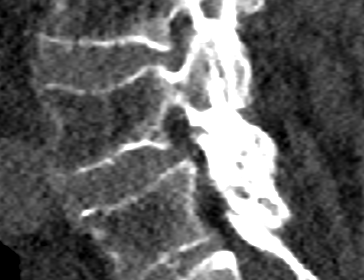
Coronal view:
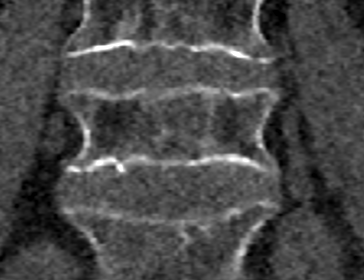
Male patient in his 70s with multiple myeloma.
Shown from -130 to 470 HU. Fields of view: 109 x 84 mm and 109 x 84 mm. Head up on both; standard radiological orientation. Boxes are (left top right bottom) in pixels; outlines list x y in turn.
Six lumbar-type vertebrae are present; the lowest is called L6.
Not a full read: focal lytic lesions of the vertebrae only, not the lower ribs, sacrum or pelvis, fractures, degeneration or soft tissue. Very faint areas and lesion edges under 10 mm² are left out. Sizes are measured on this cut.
Two enlarged CT reformats of a vertebra, sagittal then coronal, conventional image; low-dose technique without contrast.
Region: lumbar spine.
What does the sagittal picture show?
Partly visible focal lytic lesion, seen as 2 separate areas, (69 0 143 34) and (148 0 159 11). 1.6 x 1.0 cm focal lytic lesion, at (110 88 143 138).
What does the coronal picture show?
Focal lytic lesion, partly visible, seen as 4 separate areas, (214 0 252 40), (90 0 122 45), (168 16 180 31) and (142 0 151 14). Focal lytic lesion, 1.9 x 1.3 cm, at (93 100 153 150). Focal lytic lesion, 1.5 x 0.9 cm, at (214 99 245 147). Focal lytic lesion, partly visible, at (143 264 219 279).
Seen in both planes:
The lesion at (110 88 143 138) (sagittal) is the one at (214 99 245 147) (coronal): 10 mm front to back, 9 mm side to side, 15 mm tall.